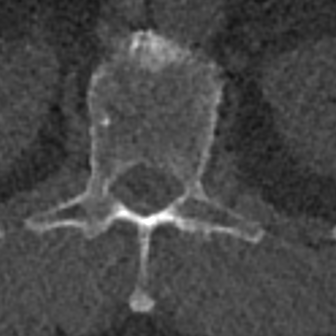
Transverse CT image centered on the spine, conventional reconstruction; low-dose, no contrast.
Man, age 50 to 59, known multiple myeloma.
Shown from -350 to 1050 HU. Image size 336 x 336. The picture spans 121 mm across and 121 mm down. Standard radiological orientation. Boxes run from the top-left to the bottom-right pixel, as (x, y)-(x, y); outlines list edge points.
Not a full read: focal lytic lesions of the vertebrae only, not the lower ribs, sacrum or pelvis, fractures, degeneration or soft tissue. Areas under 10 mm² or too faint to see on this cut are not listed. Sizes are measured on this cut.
Lumbar spine.
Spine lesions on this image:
No focal lytic lesion is marked on this image.